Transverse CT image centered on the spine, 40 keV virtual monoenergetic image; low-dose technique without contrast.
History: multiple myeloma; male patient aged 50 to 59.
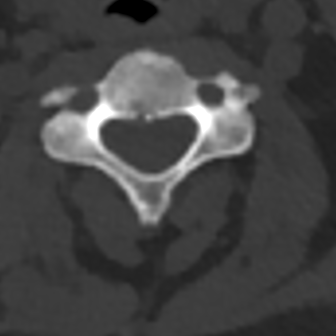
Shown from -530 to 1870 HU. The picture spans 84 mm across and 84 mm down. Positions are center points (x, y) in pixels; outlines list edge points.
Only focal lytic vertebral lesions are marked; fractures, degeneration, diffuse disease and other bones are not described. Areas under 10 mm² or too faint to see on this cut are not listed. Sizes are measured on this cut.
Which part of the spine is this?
The slice lies in the cervical spine.
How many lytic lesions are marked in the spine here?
No lytic lesion is recorded on this cut.